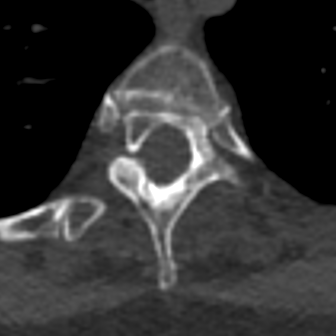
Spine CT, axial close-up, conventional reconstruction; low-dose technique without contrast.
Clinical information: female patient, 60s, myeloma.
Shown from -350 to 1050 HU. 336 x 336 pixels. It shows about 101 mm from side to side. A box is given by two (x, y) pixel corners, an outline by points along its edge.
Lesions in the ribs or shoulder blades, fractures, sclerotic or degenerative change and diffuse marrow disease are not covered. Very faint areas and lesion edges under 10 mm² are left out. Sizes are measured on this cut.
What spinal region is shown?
Thoracic spine.
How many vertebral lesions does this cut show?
Two focal osteolytic lesions.
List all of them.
- Focal osteolytic lesion, 12 by 5 mm, seen as 2 separate areas, of which the first was measured, outline (158, 57) (162, 67) (157, 75) (150, 77) (140, 86) (130, 86) (130, 78) and outline (175, 53) (201, 72) (201, 86) (191, 86) (189, 75) (178, 70) (174, 63).
- Focal osteolytic lesion, 6 by 4 mm, at (132, 119)-(147, 137).